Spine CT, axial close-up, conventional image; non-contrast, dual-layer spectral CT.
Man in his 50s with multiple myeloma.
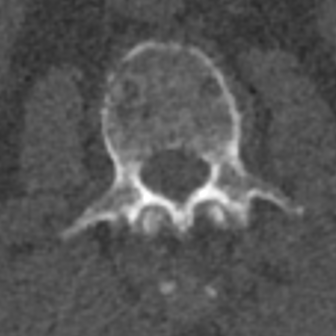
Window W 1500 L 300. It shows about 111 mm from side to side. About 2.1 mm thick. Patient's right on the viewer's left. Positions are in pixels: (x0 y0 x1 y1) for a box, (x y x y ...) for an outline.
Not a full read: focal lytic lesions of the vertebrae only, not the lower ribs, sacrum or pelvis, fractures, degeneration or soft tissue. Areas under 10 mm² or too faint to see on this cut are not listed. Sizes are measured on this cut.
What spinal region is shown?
Region: lumbar spine.
Vertebra: (71 40 302 231).
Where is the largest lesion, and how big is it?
0.8 x 0.6 cm focal osteolytic lesion, outline (206 76 216 80 219 85 218 95 200 94 200 79).
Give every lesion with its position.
- 0.6 x 0.3 cm focal osteolytic lesion, at (99 83 109 98).
- 0.8 x 0.6 cm focal osteolytic lesion, outline (206 76 216 80 219 85 218 95 200 94 200 79).